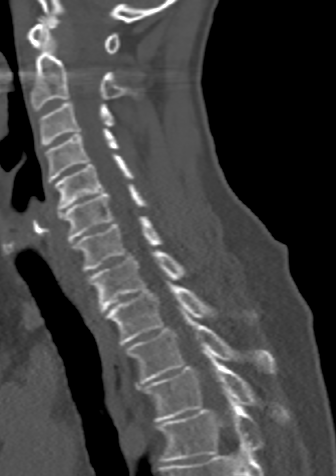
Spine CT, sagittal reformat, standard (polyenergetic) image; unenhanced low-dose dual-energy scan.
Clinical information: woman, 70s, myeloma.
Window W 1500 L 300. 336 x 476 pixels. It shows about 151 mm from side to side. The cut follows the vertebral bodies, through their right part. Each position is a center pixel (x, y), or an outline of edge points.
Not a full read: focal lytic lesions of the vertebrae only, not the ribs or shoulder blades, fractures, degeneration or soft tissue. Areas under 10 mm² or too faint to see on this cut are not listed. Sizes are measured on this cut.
Levels shown: C1 to T6.
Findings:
| Finding | Size | Location |
|---|---|---|
| focal osteolytic lesion | 0.4 x 0.3 cm | center (110, 90) |
| focal osteolytic lesion | 0.5 x 0.2 cm | center (101, 209) |
| focal osteolytic lesion | 0.4 x 0.3 cm | center (207, 337) |
| focal osteolytic lesion | 1.0 x 0.4 cm | center (248, 428) |
| focal osteolytic lesion | partly visible | center (205, 470) |